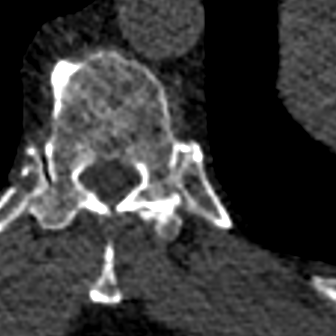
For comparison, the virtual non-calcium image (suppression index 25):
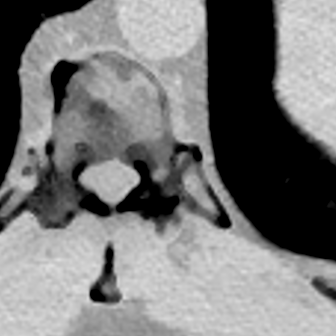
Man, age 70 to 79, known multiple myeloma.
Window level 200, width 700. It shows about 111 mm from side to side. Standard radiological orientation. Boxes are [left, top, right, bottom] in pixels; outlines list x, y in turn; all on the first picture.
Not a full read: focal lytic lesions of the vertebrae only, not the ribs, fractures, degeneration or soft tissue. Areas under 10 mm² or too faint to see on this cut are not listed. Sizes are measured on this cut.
First image: axial CT of the spine, zoomed in, conventional image; low-dose, no contrast.
The slice lies in the thoracic spine.
The vertebra's cross-section is at [32, 51, 181, 237].
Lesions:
Focal osteolytic lesion, 8 mm, seen as 4 separate areas, of which the first was measured, [108, 84, 121, 109], [120, 81, 131, 94], [134, 76, 144, 88] and [146, 85, 157, 97].
In all, one focal osteolytic lesion on this image.